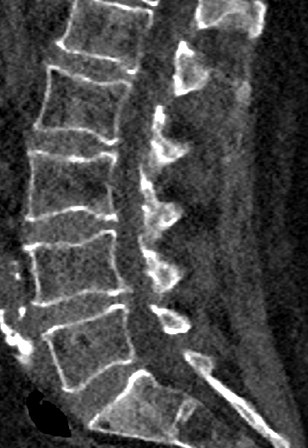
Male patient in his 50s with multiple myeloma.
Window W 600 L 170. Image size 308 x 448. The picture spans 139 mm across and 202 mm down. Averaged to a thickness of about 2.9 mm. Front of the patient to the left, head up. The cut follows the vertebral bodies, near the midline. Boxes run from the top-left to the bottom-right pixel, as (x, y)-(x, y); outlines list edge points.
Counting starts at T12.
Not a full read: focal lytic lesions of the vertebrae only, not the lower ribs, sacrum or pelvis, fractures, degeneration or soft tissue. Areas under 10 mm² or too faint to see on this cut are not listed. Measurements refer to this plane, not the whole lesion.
Sagittal CT reformat of the spine, standard (polyenergetic) image; non-contrast, dual-layer spectral CT.
Vertebrae in view: T12 to L5.
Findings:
1.0 x 0.9 cm focal osteolytic lesion, at (84, 14)-(104, 34); attenuation near 10 HU. 1.0 x 0.8 cm focal osteolytic lesion, at (86, 178)-(106, 197); attenuation near -50 HU. 1.4 x 0.8 cm focal osteolytic lesion, at (92, 260)-(115, 285); attenuation near 20 HU. Focal osteolytic lesion, 0.8 x 0.5 cm, at (54, 338)-(65, 352). Focal osteolytic lesion, 0.5 x 0.3 cm, at (79, 336)-(87, 345). Focal osteolytic lesion, 1.0 x 0.8 cm, at (110, 332)-(128, 352); attenuation near 20 HU.
In all, six focal osteolytic lesions on this image. Largest: 1.4 x 0.8 cm.